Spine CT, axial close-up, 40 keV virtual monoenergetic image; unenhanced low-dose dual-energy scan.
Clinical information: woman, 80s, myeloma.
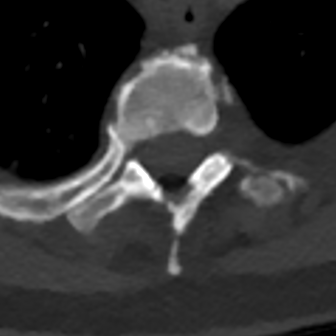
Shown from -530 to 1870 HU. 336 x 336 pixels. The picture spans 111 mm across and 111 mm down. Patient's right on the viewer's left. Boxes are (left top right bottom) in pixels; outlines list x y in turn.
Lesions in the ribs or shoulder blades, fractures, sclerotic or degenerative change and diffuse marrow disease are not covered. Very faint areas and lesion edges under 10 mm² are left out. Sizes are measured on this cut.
Region: thoracic spine.
Levels in the slice: T2 and T3.
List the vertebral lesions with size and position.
No lytic lesion was outlined on this cut.